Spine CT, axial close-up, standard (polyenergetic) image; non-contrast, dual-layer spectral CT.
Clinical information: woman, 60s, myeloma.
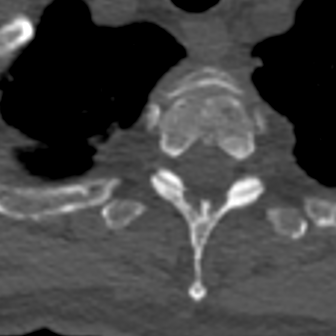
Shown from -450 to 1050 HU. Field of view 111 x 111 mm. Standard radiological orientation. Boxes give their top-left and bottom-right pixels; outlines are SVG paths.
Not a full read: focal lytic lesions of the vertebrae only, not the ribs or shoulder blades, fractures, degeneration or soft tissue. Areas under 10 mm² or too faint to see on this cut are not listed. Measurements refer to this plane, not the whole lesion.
The slice lies in the thoracic spine.
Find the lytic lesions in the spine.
No lytic lesion is recorded on this cut.